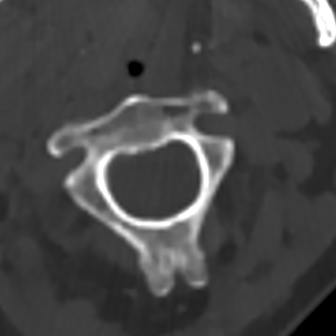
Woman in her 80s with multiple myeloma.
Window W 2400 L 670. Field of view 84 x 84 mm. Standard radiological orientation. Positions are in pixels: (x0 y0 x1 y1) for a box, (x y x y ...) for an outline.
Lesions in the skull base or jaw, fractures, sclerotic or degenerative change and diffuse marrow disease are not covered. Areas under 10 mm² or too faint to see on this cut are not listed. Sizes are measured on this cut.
Axial CT slice, enlarged on the vertebra, monoenergetic 40 keV image; non-contrast, dual-layer spectral CT.
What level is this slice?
This is C2.
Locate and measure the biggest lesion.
- Focal lytic lesion, 6 x 3 mm, at (163 106 188 116).